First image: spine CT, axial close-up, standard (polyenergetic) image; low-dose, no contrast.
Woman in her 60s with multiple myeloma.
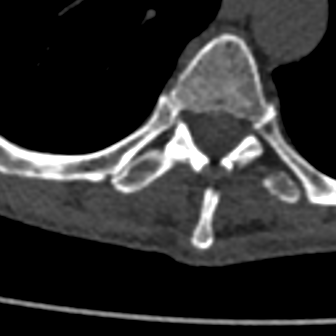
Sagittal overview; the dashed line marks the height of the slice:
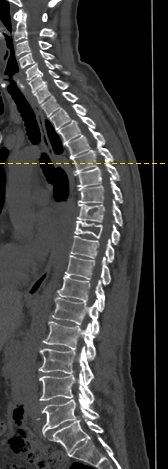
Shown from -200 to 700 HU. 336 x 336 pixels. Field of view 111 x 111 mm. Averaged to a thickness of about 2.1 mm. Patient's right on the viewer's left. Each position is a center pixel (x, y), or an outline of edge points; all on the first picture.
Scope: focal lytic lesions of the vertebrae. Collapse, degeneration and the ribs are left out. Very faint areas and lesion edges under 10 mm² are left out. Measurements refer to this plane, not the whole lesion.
Levels in the slice: T5 and T6.
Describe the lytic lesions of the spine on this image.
No lytic lesion was outlined on this cut.